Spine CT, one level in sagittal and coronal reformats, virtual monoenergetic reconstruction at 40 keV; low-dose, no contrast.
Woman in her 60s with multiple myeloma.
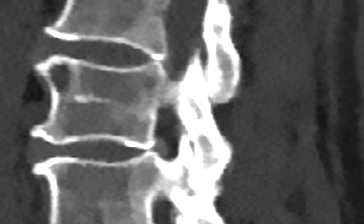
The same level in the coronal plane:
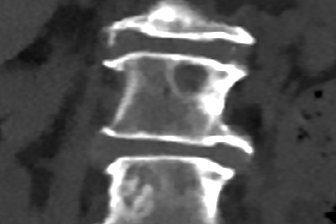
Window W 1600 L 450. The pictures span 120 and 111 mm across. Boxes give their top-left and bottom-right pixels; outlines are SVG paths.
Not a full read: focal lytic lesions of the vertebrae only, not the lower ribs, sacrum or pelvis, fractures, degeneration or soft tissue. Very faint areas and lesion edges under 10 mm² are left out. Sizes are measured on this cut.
Lumbar spine.
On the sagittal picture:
9 mm lytic lesion, at x1=51 y1=65 x2=69 y2=91.
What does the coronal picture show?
12 mm lytic lesion, at x1=174 y1=63 x2=207 y2=91.
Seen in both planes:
Sagittal x1=51 y1=65 x2=69 y2=91 matches coronal x1=174 y1=63 x2=207 y2=91; AP 6 mm, transverse 11 mm, craniocaudal 9 mm.